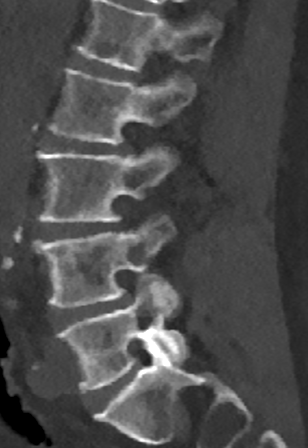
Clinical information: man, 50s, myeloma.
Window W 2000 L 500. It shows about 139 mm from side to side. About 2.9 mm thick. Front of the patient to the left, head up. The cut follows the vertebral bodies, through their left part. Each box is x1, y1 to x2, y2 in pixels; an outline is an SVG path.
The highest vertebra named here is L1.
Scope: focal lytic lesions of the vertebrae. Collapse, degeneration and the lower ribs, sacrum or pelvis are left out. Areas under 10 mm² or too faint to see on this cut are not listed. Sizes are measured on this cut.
Spine CT, sagittal reformat, virtual monoenergetic reconstruction at 40 keV; unenhanced low-dose dual-energy scan.
Vertebrae in view: L1 to L5.
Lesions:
10 x 6 mm focal osteolytic lesion, at x1=97 y1=43 x2=117 y2=55. Focal osteolytic lesion, 6 x 4 mm, at x1=127 y1=177 x2=139 y2=186. Focal osteolytic lesion, 18 x 14 mm, outline M95 247H104L106 252L102 255L100 261L108 263L109 265L108 267H102L100 269L102 283L91 285L79 271L77 265L79 262L88 265L91 264L92 258L88 255L94 252Z.
Summary: three focal osteolytic lesions. The largest measures 18 x 14 mm.